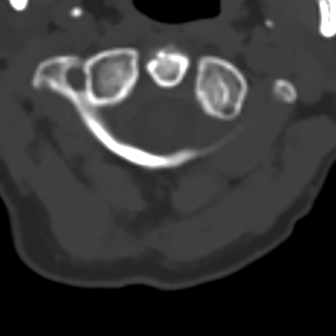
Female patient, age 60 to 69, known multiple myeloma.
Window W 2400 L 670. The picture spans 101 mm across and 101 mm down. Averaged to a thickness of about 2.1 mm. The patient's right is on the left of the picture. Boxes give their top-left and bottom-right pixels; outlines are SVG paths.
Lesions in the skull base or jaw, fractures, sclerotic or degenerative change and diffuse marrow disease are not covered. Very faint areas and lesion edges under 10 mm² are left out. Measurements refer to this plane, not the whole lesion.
Axial CT slice, enlarged on the vertebra, monoenergetic 40 keV image; non-contrast, dual-layer spectral CT.
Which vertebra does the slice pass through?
Levels in the slice: C1 and C2.
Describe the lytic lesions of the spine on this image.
No lytic lesion was outlined on this cut.